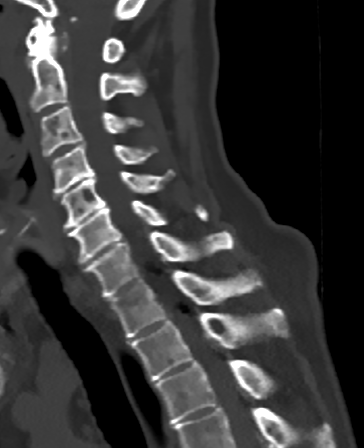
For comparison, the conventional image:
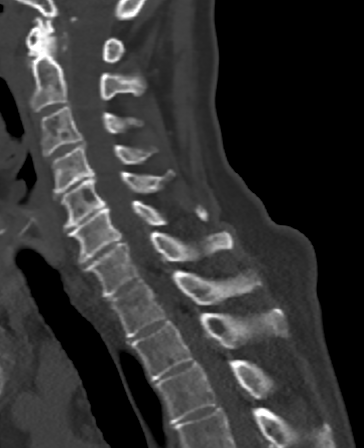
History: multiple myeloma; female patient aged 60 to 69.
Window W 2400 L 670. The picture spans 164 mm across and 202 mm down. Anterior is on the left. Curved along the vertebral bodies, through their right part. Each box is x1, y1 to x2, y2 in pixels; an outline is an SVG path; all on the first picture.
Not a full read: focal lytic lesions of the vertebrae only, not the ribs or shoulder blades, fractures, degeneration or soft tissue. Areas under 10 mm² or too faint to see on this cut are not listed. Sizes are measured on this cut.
Top picture: spine CT, sagittal reformat, monoenergetic 40 keV image; low-dose, no contrast.
Vertebrae in view: C1 to T4.
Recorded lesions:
- 7 by 4 mm focal lytic lesion, at x1=82 y1=189 x2=93 y2=201.
- 7 by 4 mm focal lytic lesion, at x1=211 y1=320 x2=222 y2=332.